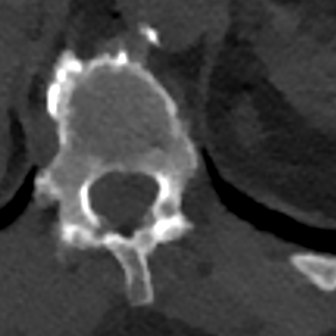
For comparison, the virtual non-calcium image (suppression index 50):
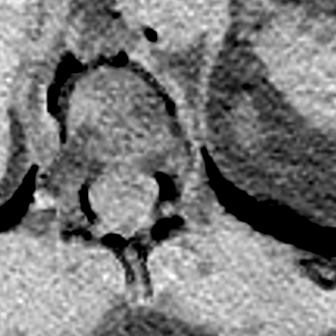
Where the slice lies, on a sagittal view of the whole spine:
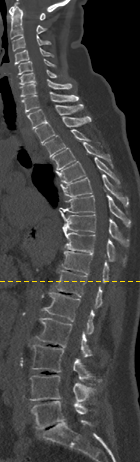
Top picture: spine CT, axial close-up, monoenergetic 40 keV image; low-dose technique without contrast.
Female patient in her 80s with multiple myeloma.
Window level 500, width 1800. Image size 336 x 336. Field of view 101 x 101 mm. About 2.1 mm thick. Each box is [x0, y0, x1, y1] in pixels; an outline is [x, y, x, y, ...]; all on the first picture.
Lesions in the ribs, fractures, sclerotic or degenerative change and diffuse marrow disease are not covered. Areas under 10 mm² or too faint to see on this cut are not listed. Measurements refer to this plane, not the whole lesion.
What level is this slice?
The slice cuts parts of T11 and T12.
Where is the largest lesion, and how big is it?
No focal lytic lesion is marked on this image.